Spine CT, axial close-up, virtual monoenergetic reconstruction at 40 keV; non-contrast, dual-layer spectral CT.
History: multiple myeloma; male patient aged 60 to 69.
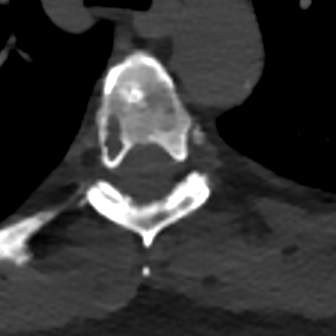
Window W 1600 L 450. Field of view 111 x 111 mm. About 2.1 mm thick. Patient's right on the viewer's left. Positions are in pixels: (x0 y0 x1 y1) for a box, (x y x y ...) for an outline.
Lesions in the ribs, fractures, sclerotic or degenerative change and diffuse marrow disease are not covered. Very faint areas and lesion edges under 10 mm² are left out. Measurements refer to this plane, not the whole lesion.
The slice lies in the thoracic spine.
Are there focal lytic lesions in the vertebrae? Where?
13 x 5 mm lytic lesion, outline (112 117 118 121 118 137 121 142 121 148 115 157 108 154 105 145 108 136 108 121).